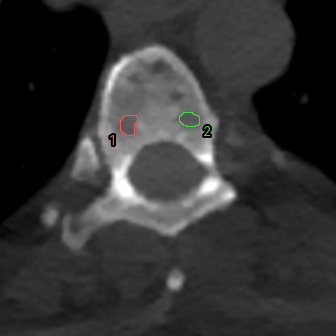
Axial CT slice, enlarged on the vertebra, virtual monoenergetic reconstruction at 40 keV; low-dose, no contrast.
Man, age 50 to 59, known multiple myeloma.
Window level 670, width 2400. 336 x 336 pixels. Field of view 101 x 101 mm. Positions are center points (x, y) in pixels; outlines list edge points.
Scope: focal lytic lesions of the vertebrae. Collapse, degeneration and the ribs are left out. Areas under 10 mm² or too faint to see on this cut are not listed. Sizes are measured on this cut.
Region: thoracic spine.
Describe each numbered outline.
1. Osteolytic lesion, 6 x 4 mm, at center (128, 125).
2. Osteolytic lesion, 6 x 4 mm, at center (189, 119).